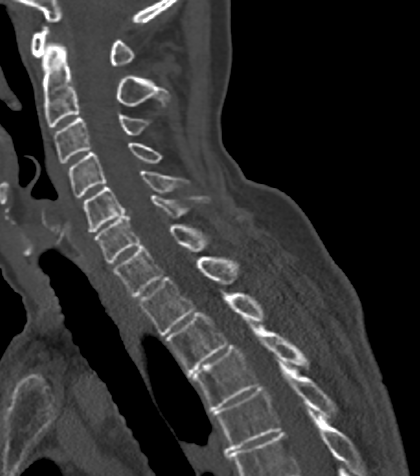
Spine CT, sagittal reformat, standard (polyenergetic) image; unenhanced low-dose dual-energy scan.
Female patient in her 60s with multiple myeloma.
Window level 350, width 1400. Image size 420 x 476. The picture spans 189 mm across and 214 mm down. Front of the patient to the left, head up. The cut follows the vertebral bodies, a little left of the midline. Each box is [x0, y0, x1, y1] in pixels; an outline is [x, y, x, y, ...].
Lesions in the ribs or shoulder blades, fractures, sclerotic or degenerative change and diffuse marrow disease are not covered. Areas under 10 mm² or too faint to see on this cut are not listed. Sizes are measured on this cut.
The image shows C1 to T5.
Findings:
Osteolytic lesion, 0.8 x 0.3 cm, at [49, 90, 64, 99]. Osteolytic lesion, 1.4 x 0.6 cm, at [175, 334, 195, 363]. Osteolytic lesion, 1.5 x 0.5 cm, at [195, 318, 214, 347]. 1.2 x 0.4 cm osteolytic lesion, at [206, 374, 218, 398]. Osteolytic lesion, 0.8 x 0.3 cm, at [278, 347, 292, 356]. Osteolytic lesion, 0.7 x 0.2 cm, at [233, 427, 238, 441]. Osteolytic lesion, 0.5 x 0.3 cm, at [283, 441, 289, 451].
Summary: seven osteolytic lesions.